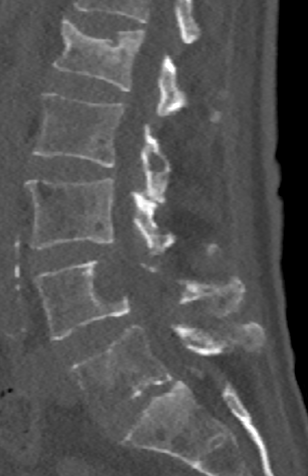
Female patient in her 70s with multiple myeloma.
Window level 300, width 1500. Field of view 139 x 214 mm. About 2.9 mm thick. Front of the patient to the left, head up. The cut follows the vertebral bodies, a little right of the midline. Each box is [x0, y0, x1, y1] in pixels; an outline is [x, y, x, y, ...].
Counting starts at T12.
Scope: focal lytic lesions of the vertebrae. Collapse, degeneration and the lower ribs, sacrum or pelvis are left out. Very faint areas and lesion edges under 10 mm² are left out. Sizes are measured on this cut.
Sagittal reconstruction of a spine CT, standard (polyenergetic) image; low-dose technique without contrast.
Vertebrae in view: T12 to L5.
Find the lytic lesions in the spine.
Focal lytic lesion, 6 x 4 mm, at [98, 151, 108, 160]. 14 x 7 mm focal lytic lesion, at [37, 182, 64, 199]. 8 x 7 mm focal lytic lesion, at [50, 207, 64, 223]. 19 x 11 mm focal lytic lesion, at [93, 265, 120, 304]. 21 x 12 mm focal lytic lesion, outline [119, 374, 125, 375, 125, 380, 131, 390, 128, 395, 118, 397, 105, 406, 89, 400, 89, 395, 85, 390, 87, 384, 96, 384, 111, 389, 115, 385, 115, 380, 119, 378]. Focal lytic lesion, 16 x 9 mm, outline [135, 334, 142, 338, 139, 349, 153, 362, 149, 366, 142, 366, 137, 363, 128, 353, 126, 346, 130, 343].
In all, six focal lytic lesions on this image. The largest measures 21 x 12 mm.